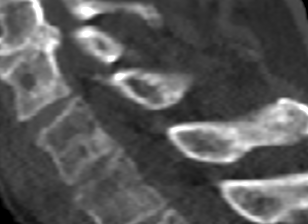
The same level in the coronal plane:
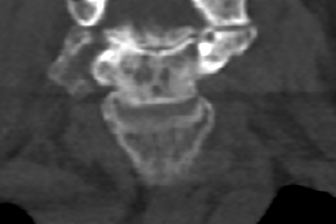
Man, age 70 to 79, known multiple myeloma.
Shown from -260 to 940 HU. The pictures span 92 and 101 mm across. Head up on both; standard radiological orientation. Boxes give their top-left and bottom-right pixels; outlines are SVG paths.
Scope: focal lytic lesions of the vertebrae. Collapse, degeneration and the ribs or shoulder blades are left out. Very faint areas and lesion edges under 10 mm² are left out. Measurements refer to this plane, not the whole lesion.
Sagittal and coronal CT close-ups of one vertebra, conventional reconstruction; low-dose, no contrast.
Cervical and thoracic spine.
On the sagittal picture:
5 mm focal osteolytic lesion, at x1=7 y1=14 x2=16 y2=30. Focal osteolytic lesion, 6 mm, at x1=19 y1=74 x2=32 y2=90. Focal osteolytic lesion, 9 mm, outline M65 123L76 127L78 131L65 141L64 148L58 149L50 142V135L61 131Z. 6 mm focal osteolytic lesion, at x1=81 y1=114 x2=94 y2=131.
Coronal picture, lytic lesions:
8 mm focal osteolytic lesion, at x1=127 y1=66 x2=152 y2=81. 14 mm focal osteolytic lesion, outline M203 116L207 117V121L194 137L190 148L182 151L173 150V144L180 143L186 132L193 130L192 123L200 121Z.
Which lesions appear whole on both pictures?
The lesion at x1=50 y1=123 x2=78 y2=149 (sagittal) is the one at x1=172 y1=116 x2=207 y2=151 (coronal).